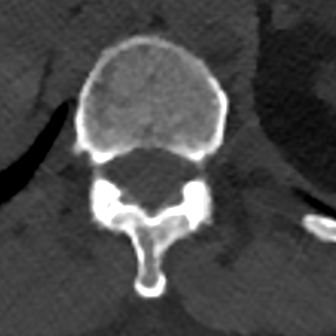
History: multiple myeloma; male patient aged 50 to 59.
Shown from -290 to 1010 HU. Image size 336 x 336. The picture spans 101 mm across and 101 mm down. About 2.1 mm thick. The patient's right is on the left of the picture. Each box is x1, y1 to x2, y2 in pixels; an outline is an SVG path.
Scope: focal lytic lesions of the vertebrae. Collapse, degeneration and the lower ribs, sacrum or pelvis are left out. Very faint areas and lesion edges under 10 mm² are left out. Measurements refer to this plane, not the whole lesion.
Spine CT, axial close-up, monoenergetic 40 keV image; low-dose, no contrast.
Region: thoracic and lumbar spine.
The vertebra's cross-section is at x1=74 y1=38 x2=228 y2=220.
Recorded lesions:
No focal lytic lesion is marked on this image.